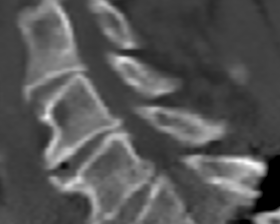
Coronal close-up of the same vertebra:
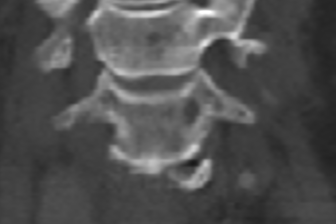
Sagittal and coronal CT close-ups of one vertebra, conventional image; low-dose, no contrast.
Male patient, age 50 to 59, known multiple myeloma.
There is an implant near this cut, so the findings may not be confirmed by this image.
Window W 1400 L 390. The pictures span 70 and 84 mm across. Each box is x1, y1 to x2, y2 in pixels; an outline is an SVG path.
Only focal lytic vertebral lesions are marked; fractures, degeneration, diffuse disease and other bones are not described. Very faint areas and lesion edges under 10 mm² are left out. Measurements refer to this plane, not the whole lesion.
The pictures show the cervical spine.
Centered on C5. Also in view: C4, C6 and C7.
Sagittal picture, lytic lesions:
6 by 4 mm lytic lesion, at x1=53 y1=103 x2=68 y2=126. Lytic lesion, 6 by 3 mm, at x1=93 y1=153 x2=115 y2=168.
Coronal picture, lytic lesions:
6 by 4 mm lytic lesion, at x1=181 y1=100 x2=198 y2=122.
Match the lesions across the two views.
Sagittal x1=53 y1=103 x2=68 y2=126 matches coronal x1=181 y1=100 x2=198 y2=122; AP 4 mm, transverse 4 mm, craniocaudal 6 mm.